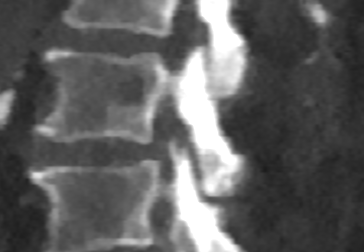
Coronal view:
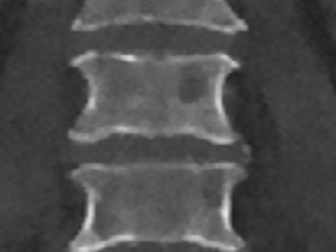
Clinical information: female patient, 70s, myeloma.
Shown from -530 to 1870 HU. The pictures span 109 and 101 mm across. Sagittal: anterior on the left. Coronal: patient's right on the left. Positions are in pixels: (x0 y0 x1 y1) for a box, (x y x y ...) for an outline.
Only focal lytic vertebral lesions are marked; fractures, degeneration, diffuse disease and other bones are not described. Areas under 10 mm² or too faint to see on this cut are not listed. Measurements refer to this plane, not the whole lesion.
Two enlarged CT reformats of a vertebra, sagittal then coronal, monoenergetic 40 keV image; unenhanced low-dose dual-energy scan.
Lumbar spine.
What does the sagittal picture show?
12 x 8 mm lytic lesion, outline (133 75 138 75 142 80 142 100 118 103 121 97 105 87 108 85 113 89 123 81 131 80).
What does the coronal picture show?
- 9 x 7 mm lytic lesion, outline (191 77 203 81 206 88 198 99 184 102 180 99 179 89 183 82).
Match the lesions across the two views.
The lesion at (105 75 142 103) (sagittal) is the one at (179 77 206 102) (coronal): 11 mm front to back, 8 mm side to side, 8 mm tall.